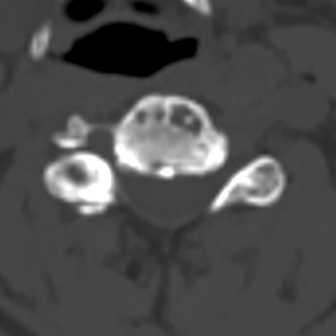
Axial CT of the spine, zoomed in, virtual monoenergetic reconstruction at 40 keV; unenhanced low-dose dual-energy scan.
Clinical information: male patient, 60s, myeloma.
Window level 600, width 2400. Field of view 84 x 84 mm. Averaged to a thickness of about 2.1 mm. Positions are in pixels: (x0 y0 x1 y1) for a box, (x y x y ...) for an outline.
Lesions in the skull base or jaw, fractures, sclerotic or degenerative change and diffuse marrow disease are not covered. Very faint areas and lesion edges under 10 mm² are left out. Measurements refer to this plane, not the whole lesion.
Region: cervical spine.
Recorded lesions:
[{"label": "osteolytic lesion", "size": "8 x 5 mm", "location": "(171 108 199 133)"}]